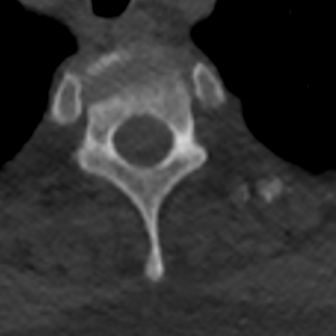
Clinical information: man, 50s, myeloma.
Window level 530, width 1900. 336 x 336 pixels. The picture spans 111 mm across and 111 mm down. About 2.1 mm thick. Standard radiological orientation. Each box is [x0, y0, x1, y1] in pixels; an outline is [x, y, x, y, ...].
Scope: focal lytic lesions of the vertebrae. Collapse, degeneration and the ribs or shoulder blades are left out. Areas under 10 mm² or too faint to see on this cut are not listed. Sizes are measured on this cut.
Spine CT, axial close-up, conventional reconstruction; non-contrast, dual-layer spectral CT.
The slice lies in the thoracic spine.
Spine lesions on this image:
No lytic lesion is recorded on this cut.